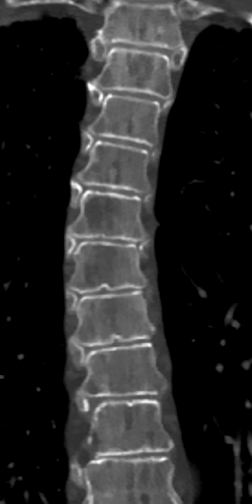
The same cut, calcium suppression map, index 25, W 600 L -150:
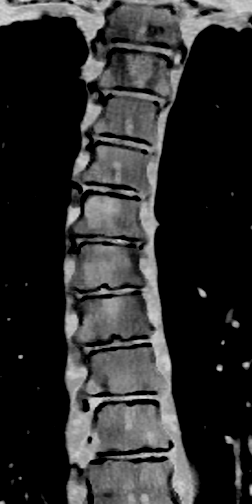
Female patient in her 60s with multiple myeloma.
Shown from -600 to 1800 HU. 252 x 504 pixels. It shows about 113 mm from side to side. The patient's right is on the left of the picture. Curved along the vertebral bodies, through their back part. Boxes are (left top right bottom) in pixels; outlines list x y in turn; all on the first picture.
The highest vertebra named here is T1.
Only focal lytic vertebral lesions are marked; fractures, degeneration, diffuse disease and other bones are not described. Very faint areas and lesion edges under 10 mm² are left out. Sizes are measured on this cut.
First image: coronal reconstruction of a spine CT, 40 keV virtual monoenergetic image; non-contrast, dual-layer spectral CT.
Levels shown: T1 to T10.
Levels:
T1: (101 0 181 48)
T2: (96 47 172 98)
T3: (90 94 159 145)
T4: (79 141 148 191)
T5: (71 191 144 240)
T6: (71 243 146 292)
T7: (75 292 153 344)
T8: (81 344 164 395)
T9: (88 399 173 455)
T10: (84 458 181 503)
Findings:
- 16 mm lytic lesion, at (127 54 151 85).
- 14 mm lytic lesion, at (86 198 113 223).
- 10 mm lytic lesion, at (84 265 98 286).
- 5 mm lytic lesion, at (88 381 96 390).
- 8 mm lytic lesion, at (92 433 100 449).
- Partly shown lytic lesion, at (141 494 149 503).